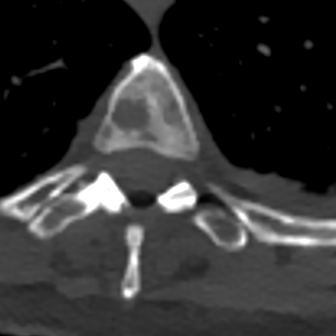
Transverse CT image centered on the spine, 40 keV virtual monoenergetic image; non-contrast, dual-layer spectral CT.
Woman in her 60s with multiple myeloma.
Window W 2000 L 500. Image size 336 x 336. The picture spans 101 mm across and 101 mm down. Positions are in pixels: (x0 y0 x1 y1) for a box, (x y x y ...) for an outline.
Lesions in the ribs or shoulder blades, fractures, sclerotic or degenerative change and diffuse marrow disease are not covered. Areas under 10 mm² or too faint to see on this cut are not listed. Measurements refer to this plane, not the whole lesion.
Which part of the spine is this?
Thoracic spine.
The slice cuts parts of T3 and T4.
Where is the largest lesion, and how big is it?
Focal lytic lesion, 11 x 8 mm, at (111 100 146 127).